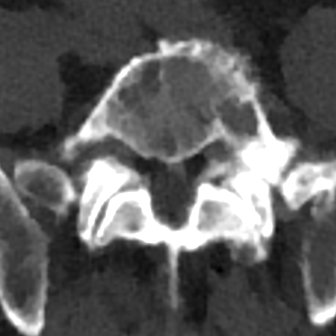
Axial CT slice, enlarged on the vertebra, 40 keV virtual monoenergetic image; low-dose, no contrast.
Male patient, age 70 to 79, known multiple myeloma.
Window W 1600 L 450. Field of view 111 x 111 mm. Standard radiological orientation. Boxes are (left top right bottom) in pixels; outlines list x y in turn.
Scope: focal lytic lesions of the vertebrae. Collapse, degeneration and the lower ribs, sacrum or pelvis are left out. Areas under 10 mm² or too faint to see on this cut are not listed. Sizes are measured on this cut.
The slice lies in the lumbar spine.
The vertebra's cross-section is at (65 41 298 304).
Lesions:
Osteolytic lesion, 10 mm, at (142 62 159 91). Osteolytic lesion, 15 mm, at (217 101 256 135).
Total: two osteolytic lesions. The largest measures 15 mm.